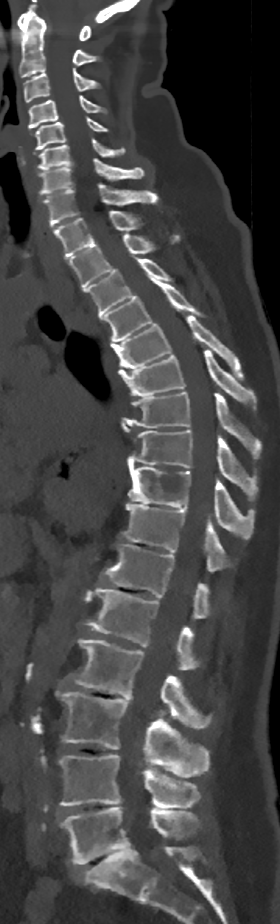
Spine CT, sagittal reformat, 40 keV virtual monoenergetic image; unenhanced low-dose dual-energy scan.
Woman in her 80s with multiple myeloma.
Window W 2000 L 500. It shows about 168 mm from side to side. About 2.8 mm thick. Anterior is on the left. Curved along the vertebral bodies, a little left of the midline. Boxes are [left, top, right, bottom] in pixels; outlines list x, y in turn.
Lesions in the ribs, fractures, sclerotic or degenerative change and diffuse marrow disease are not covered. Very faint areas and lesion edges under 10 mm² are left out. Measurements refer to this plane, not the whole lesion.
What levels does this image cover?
The image shows C1 to L5.
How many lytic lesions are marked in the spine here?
Five focal lytic lesions.
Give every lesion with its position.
- 5 x 2 mm focal lytic lesion, at [49, 150, 52, 158].
- 11 x 6 mm focal lytic lesion, at [142, 471, 156, 483].
- 15 x 11 mm focal lytic lesion, at [159, 475, 183, 493].
- 6 x 6 mm focal lytic lesion, at [73, 704, 82, 713].
- 8 x 5 mm focal lytic lesion, at [69, 759, 81, 767].